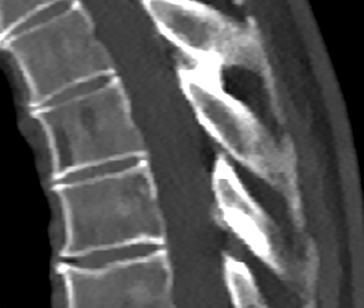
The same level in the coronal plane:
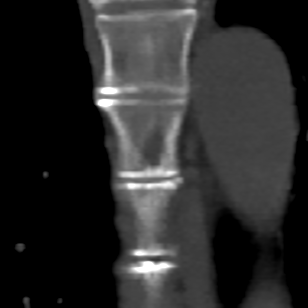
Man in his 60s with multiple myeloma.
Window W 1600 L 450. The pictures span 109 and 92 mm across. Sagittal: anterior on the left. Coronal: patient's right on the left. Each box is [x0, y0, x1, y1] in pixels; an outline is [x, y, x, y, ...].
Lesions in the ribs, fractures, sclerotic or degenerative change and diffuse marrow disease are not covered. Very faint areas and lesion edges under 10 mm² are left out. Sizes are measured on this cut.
Sagittal and coronal CT close-ups of one vertebra, monoenergetic 40 keV image; low-dose technique without contrast.
Thoracic spine.
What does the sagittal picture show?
- Focal osteolytic lesion, 1.2 x 0.5 cm, at [53, 126, 71, 167].
- Focal osteolytic lesion, 1.0 x 0.4 cm, at [81, 106, 97, 137].
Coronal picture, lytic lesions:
Focal osteolytic lesion, 0.6 x 0.4 cm, at [112, 52, 127, 69].
Focal osteolytic lesion, 1.2 x 0.7 cm, at [141, 126, 163, 164].
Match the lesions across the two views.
Sagittal [53, 126, 71, 167] matches coronal [141, 126, 163, 164]; AP 6 mm, transverse 7 mm, craniocaudal 12 mm.